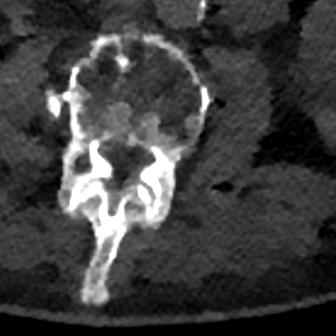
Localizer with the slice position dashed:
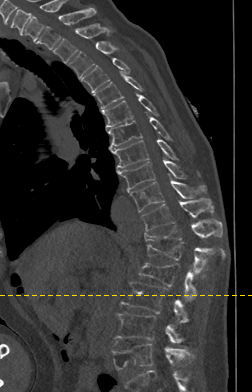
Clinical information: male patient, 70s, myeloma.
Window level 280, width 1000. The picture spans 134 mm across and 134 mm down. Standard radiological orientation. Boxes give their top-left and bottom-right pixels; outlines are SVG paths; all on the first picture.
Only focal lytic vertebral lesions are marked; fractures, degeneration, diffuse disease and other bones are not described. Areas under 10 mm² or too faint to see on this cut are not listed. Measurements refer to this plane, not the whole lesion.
First image: axial CT slice, enlarged on the vertebra, 40 keV virtual monoenergetic image; unenhanced low-dose dual-energy scan.
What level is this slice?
Levels in the slice: L2 and L3.
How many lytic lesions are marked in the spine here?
Two focal lytic lesions.
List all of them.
- 50 x 38 mm focal lytic lesion, outline M135 41L144 48L143 69L163 52L169 68L175 65L186 73V78L173 87L178 94L199 87V109L184 120L183 140L176 133L169 135L158 129V110L169 101L165 95L156 99L150 110L135 111L127 101H113L110 92L98 125L86 128L80 124V115L90 107L97 88L83 86L78 75L83 68L96 72L97 59L110 46L117 74L109 88L118 89L136 64L129 56Z.
- 5 x 3 mm focal lytic lesion, at x1=78 y1=159 x2=86 y2=169.